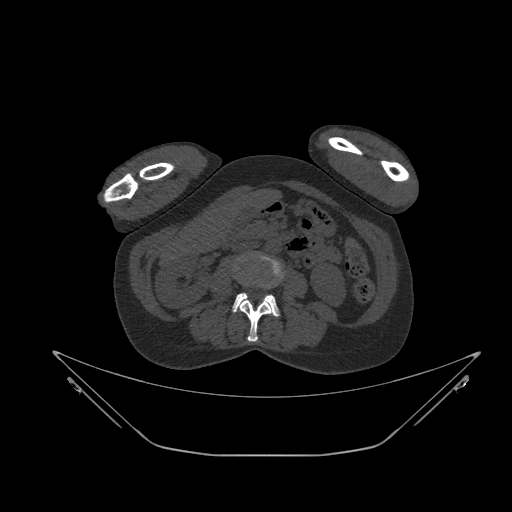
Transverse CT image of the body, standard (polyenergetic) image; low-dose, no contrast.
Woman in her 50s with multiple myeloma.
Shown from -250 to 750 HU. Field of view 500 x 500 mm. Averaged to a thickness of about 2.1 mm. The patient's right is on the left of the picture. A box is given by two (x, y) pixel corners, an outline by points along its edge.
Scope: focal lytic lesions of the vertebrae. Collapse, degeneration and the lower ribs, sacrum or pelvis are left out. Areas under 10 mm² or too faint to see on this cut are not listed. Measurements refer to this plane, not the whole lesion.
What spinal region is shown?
Region: lumbar spine.
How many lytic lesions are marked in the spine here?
No lytic lesion is recorded on this cut.